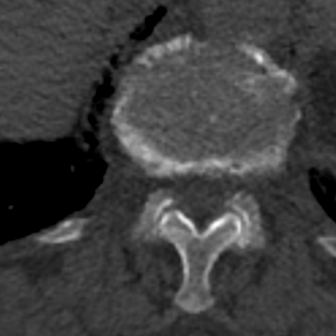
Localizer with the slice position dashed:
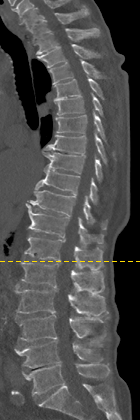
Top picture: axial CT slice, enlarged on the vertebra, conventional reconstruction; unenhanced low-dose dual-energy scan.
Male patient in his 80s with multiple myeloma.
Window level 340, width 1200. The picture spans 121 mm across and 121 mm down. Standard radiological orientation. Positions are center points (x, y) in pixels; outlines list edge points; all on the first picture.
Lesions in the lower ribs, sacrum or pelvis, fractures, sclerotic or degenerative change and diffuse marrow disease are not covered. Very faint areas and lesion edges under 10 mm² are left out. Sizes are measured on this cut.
The slice cuts parts of T12 and L1.
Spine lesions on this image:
No lytic lesion was outlined on this cut.